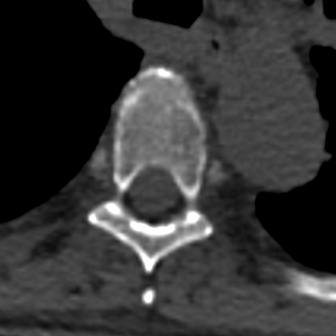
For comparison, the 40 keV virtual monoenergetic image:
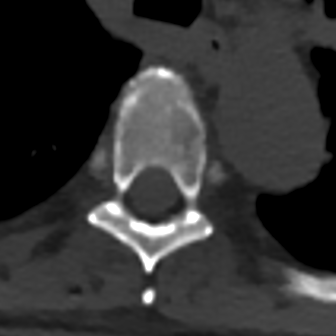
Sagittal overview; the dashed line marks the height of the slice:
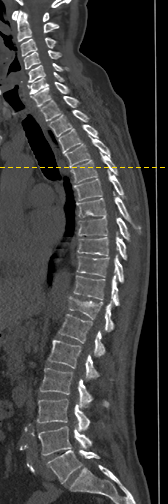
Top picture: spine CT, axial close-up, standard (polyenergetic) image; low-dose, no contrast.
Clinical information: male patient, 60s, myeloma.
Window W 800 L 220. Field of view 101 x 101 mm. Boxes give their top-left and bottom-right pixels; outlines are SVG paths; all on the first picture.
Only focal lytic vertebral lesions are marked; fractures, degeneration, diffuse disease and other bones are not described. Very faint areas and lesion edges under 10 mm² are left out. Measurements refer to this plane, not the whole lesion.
The slice passes through T5.
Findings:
No focal lytic lesion is marked on this image.